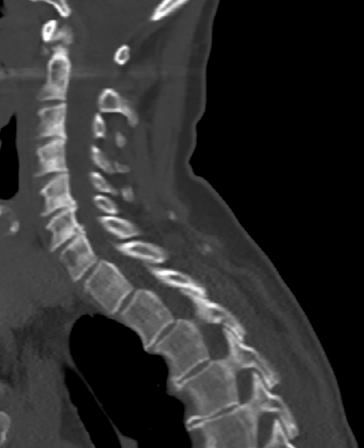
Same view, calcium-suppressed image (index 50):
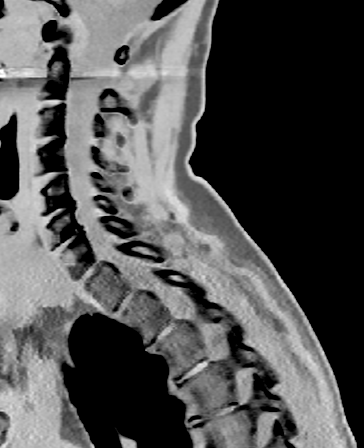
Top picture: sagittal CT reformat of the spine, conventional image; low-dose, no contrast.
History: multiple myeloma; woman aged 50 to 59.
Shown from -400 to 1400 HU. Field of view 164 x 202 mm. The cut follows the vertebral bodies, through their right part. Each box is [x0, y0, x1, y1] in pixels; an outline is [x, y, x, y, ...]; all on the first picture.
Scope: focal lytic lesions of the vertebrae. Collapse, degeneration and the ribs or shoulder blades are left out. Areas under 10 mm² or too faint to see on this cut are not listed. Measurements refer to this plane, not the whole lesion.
Vertebrae in view: C1 to T6.
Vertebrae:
C1: [43, 19, 128, 63]; C2: [41, 27, 137, 124]; C3: [37, 103, 124, 144]; C4: [36, 138, 128, 174]; C5: [40, 173, 133, 213]; C6: [47, 195, 115, 250]; C7: [60, 217, 137, 281]; T1: [84, 241, 165, 313]; T2: [121, 269, 206, 348]; T3: [153, 296, 243, 381]; T4: [177, 331, 276, 421]; T5: [192, 373, 298, 447]; T6: [266, 420, 294, 447]
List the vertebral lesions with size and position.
Osteolytic lesion, 7 by 4 mm, at [64, 251, 74, 265].
Total: one osteolytic lesion.